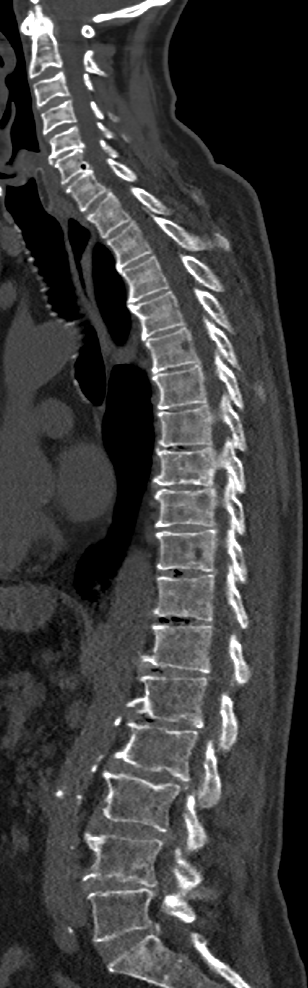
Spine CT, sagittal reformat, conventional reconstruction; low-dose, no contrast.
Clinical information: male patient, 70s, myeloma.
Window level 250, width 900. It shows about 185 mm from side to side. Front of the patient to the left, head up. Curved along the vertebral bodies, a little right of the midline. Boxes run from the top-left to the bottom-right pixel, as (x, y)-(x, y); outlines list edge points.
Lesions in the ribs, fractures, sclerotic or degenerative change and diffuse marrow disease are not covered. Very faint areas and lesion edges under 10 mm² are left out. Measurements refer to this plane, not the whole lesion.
The image shows C1 to L5.
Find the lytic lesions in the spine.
[{"label": "focal osteolytic lesion", "size": "0.7 x 0.5 cm", "location": "(181, 341)-(188, 351)"},
{"label": "focal osteolytic lesion", "size": "0.9 x 0.8 cm", "location": "(197, 494)-(209, 508)"},
{"label": "focal osteolytic lesion", "size": "0.6 x 0.3 cm", "location": "(179, 542)-(184, 550)"},
{"label": "focal osteolytic lesion", "size": "0.7 x 0.5 cm", "location": "(194, 547)-(202, 558)"},
{"label": "focal osteolytic lesion", "size": "0.6 x 0.5 cm", "location": "(103, 843)-(112, 850)"},
{"label": "focal osteolytic lesion", "size": "0.7 x 0.6 cm", "location": "(135, 868)-(145, 877)"},
{"label": "focal osteolytic lesion", "size": "0.9 x 0.6 cm", "location": "(136, 892)-(146, 905)"}]